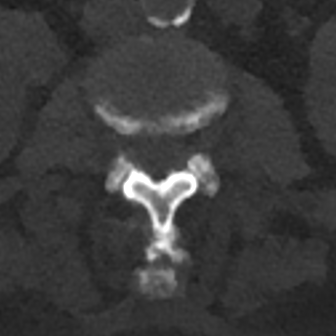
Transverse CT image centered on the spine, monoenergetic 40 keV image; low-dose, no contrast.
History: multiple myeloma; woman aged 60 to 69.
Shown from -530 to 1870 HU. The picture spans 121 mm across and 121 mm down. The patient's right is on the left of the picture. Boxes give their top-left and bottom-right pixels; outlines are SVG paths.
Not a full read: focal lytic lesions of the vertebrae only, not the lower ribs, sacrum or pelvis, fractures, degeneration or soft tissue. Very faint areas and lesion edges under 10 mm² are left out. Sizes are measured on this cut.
Lumbar spine.
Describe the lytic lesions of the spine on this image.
No lytic lesion was outlined on this cut.